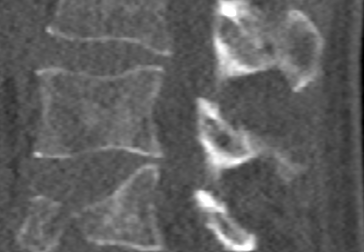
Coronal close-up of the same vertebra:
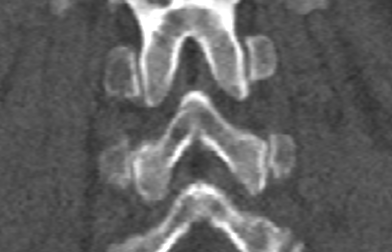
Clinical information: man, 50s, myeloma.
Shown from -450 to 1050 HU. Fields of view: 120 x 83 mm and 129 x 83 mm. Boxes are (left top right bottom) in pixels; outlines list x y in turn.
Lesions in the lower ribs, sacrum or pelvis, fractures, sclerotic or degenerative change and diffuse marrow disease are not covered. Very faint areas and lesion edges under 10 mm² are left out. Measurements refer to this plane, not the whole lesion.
Sagittal and coronal CT close-ups of one vertebra, conventional image; low-dose technique without contrast.
Lumbar spine.
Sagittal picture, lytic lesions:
Focal osteolytic lesion, 21 x 11 mm, at (104 7 165 44).
Focal osteolytic lesion, 20 x 13 mm, at (56 105 105 152).
Focal osteolytic lesion, 4 x 4 mm, at (216 135 229 146).
Focal osteolytic lesion, 16 x 10 mm, at (45 207 94 238).
Focal osteolytic lesion, 16 x 10 mm, seen as 2 separate areas, of which the first was measured, outline (142 174 149 177 151 183 156 186 156 205 145 206 147 215 144 222 141 222 138 216 137 202 127 198 133 190 135 181) and (142 229 153 244).
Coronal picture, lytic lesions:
Focal osteolytic lesion, 5 x 3 mm, at (173 128 185 139).
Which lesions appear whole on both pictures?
The lesion at (216 135 229 146) (sagittal) is the one at (173 128 185 139) (coronal): 4 mm front to back, 4 mm side to side, 4 mm tall.